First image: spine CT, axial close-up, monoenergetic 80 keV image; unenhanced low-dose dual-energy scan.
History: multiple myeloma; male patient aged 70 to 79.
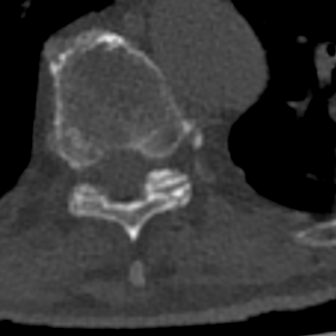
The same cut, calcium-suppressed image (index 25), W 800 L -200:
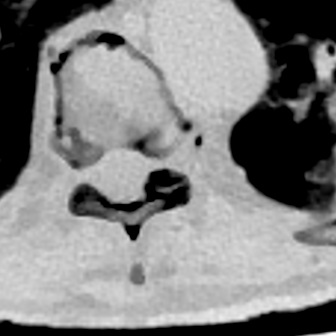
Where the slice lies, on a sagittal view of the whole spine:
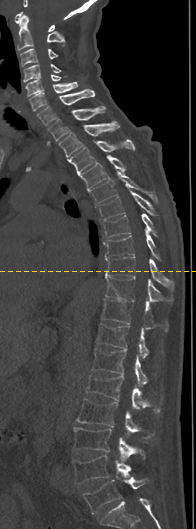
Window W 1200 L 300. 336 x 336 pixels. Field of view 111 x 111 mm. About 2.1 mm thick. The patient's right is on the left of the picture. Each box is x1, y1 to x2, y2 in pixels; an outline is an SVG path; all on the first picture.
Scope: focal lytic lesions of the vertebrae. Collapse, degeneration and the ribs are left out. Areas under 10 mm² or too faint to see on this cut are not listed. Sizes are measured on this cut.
The slice cuts parts of T8, T9 and T10.
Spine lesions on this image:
| Finding | Size | Location |
|---|---|---|
| lytic lesion | 17 mm | outline M99 45L112 54L117 53L119 49L123 57V70L109 84L107 91H99L90 85L87 82L88 78L81 76L74 69V64L84 59L87 51Z |
| lytic lesion | 7 mm | x1=119 y1=92 x2=138 y2=105 |
| lytic lesion | 5 mm | x1=166 y1=132 x2=176 y2=144 |